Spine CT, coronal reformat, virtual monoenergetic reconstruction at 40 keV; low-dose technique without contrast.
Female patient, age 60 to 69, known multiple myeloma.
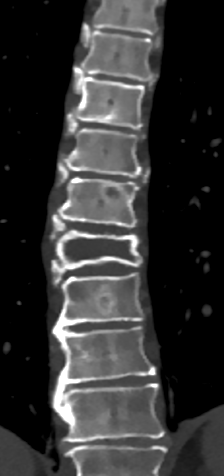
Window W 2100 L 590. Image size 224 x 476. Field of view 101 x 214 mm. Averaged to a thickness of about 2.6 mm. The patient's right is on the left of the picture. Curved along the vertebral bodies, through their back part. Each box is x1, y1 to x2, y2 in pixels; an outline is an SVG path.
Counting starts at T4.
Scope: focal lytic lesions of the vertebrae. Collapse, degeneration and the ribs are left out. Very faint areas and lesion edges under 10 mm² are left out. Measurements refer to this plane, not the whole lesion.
The image shows T4 to L1.
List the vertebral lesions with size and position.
[{"label": "osteolytic lesion", "size": "32 x 11 mm", "location": "outline M79 238L128 241V252L134 257V260L131 261L112 254H102L78 260L71 259L65 254V245L69 241Z"}]